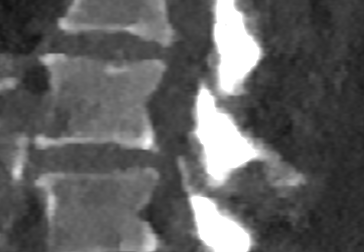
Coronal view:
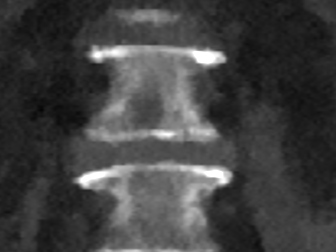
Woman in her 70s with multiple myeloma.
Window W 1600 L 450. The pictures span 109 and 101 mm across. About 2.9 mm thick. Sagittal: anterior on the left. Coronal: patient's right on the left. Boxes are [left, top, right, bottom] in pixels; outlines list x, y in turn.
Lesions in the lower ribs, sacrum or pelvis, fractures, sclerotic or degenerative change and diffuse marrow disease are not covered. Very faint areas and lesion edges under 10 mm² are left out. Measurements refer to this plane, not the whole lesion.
Sagittal and coronal CT close-ups of one vertebra, 40 keV virtual monoenergetic image; low-dose, no contrast.
The pictures show the lumbar spine.
The pictures are centered on L3. Also in view: L2 and L4.
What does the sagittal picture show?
Lytic lesion, 11 mm, at [45, 108, 70, 137].
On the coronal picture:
- Lytic lesion, 12 mm, at [129, 99, 163, 130].
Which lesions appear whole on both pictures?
Sagittal [45, 108, 70, 137] matches coronal [129, 99, 163, 130]; AP 8 mm, transverse 10 mm, craniocaudal 9 mm.